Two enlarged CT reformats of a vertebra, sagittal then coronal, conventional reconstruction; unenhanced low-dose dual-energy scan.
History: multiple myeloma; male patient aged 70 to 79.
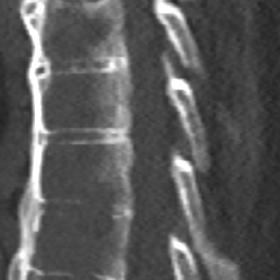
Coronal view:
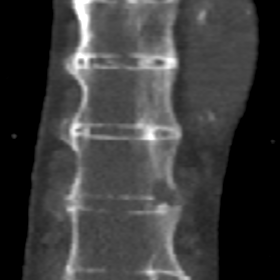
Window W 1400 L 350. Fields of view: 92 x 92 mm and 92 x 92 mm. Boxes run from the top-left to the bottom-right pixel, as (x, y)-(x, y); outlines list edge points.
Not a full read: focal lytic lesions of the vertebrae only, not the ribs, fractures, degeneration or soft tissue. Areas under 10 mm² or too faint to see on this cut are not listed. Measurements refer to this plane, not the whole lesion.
Thoracic spine.
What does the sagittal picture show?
- Osteolytic lesion, 21 by 14 mm, at (44, 15)-(106, 59).
- Osteolytic lesion, 23 by 18 mm, outline (74, 73) (88, 73) (96, 79) (91, 85) (91, 99) (99, 108) (94, 125) (52, 129) (44, 119) (44, 101) (50, 93) (53, 77).
- Osteolytic lesion, 28 by 20 mm, outline (53, 144) (97, 145) (102, 161) (94, 167) (94, 173) (98, 182) (114, 192) (114, 200) (86, 203) (75, 199) (49, 204) (41, 188) (41, 169) (44, 152).
- Osteolytic lesion, 30 by 21 mm, outline (47, 212) (107, 215) (114, 221) (103, 238) (99, 272) (78, 276) (69, 271) (47, 271) (33, 264) (36, 238).
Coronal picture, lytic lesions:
- Osteolytic lesion, 15 by 13 mm, seen as 2 separate areas, of which the first was measured, (96, 11)-(136, 54) and (143, 16)-(163, 41).
- Osteolytic lesion, 21 by 15 mm, outline (106, 69) (136, 73) (133, 122) (99, 122) (91, 117) (90, 89) (96, 81) (94, 73).
- Osteolytic lesion, 23 by 20 mm, outline (91, 140) (124, 140) (135, 154) (145, 157) (142, 171) (137, 173) (139, 182) (136, 193) (109, 194) (104, 199) (100, 194) (90, 193) (84, 188) (87, 180) (84, 151).
- Osteolytic lesion, 9 by 6 mm, at (152, 181)-(175, 204).
- Osteolytic lesion, 27 by 20 mm, outline (109, 210) (143, 217) (146, 226) (154, 232) (148, 240) (151, 252) (148, 258) (132, 270) (113, 272) (84, 264) (78, 218) (85, 211).
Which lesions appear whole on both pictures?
Sagittal (44, 73)-(99, 129) matches coronal (90, 69)-(136, 122); AP 18 mm, transverse 15 mm, craniocaudal 19 mm.
The lesion at (41, 144)-(114, 204) (sagittal) is the one at (84, 140)-(145, 199) (coronal): 24 mm front to back, 20 mm side to side, 20 mm tall.
The lesion at (33, 212)-(114, 276) (sagittal) is the one at (78, 210)-(154, 272) (coronal): 27 mm front to back, 25 mm side to side, 21 mm tall.